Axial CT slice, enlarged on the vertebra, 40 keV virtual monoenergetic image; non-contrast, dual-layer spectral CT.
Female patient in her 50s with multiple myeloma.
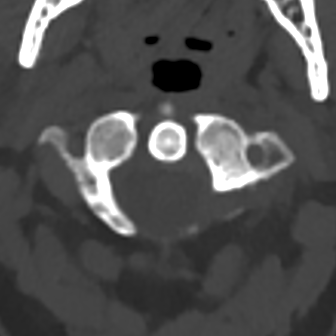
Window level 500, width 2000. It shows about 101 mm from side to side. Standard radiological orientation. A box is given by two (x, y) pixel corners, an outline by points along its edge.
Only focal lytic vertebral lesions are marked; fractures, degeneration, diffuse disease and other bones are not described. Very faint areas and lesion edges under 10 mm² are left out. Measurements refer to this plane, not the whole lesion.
Levels in the slice: C1 and C2.
C1 lies at (42, 111)-(294, 235).
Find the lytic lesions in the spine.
No focal lytic lesion is marked on this image.